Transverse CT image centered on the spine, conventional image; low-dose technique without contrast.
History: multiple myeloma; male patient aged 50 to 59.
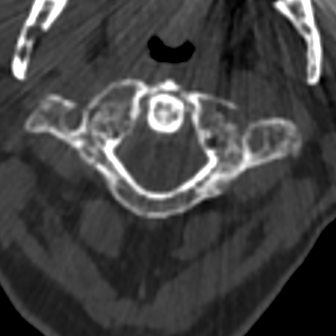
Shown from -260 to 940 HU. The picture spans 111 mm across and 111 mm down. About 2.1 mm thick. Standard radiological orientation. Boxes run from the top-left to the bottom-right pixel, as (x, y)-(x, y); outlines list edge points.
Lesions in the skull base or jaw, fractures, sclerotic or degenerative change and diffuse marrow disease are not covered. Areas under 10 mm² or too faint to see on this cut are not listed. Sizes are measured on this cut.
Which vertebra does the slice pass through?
The slice cuts parts of C1 and C2.
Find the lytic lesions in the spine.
No lytic lesion is recorded on this cut.